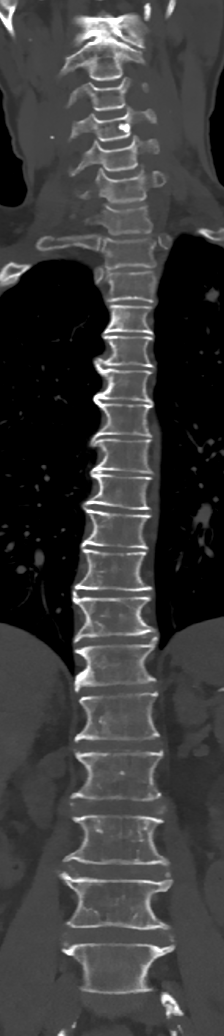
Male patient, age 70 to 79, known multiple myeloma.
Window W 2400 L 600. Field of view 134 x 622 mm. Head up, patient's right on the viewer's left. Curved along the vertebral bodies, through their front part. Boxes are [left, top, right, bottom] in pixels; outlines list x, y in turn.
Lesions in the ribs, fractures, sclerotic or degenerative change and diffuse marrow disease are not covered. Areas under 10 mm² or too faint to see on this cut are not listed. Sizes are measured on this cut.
Coronal reconstruction of a spine CT, 40 keV virtual monoenergetic image; low-dose technique without contrast.
Vertebrae in view: C1 to L5.
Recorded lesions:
| Finding | Size | Location |
|---|---|---|
| osteolytic lesion | 5 mm | [85, 52, 93, 57] |
| osteolytic lesion | 11 mm | [97, 50, 113, 62] |
| osteolytic lesion | 10 mm | [103, 483, 116, 494] |
| osteolytic lesion | 7 mm | [101, 558, 110, 568] |
| osteolytic lesion | 14 mm | [108, 653, 130, 659] |